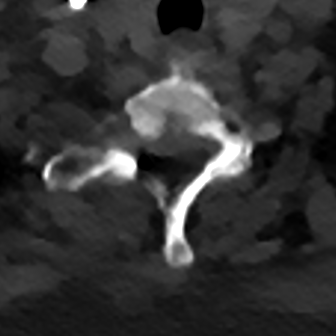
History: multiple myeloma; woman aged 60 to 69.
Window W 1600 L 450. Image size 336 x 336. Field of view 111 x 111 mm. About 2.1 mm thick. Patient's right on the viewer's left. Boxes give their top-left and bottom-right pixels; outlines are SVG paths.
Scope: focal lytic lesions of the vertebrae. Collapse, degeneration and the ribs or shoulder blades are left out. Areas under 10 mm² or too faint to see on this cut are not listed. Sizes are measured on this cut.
Axial CT slice, enlarged on the vertebra, 40 keV virtual monoenergetic image; low-dose, no contrast.
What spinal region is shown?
The slice lies in the cervical and thoracic spine.
Levels in the slice: C7 and T1.
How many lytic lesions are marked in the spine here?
One focal lytic lesion.
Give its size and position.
- 0.8 x 0.6 cm focal lytic lesion, outline M167 112H174L182 127L173 134H165L164 124Z.